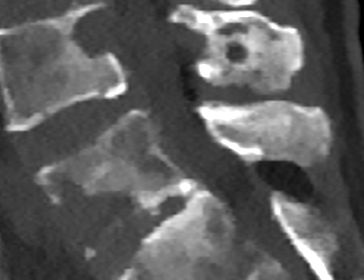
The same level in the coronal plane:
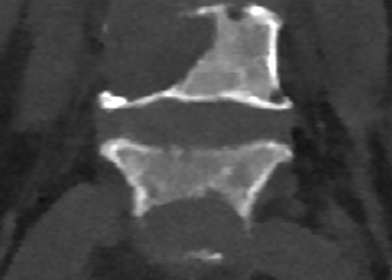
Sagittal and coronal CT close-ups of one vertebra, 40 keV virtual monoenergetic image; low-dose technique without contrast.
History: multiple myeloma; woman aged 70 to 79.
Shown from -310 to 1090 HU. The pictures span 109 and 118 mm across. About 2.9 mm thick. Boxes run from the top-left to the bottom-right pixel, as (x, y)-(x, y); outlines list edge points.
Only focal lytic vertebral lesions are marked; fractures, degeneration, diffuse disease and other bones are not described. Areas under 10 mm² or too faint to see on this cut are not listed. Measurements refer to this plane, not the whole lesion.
Lumbar spine.
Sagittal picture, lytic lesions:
| Finding | Size | Location |
|---|---|---|
| osteolytic lesion | 1.3 x 0.9 cm | (73, 13)-(104, 57) |
| osteolytic lesion | 2.3 x 1.2 cm | (60, 179)-(133, 222) |
| osteolytic lesion | 1.9 x 0.8 cm | outline (134, 129) (146, 134) (146, 155) (164, 162) (169, 170) (167, 174) (161, 170) (142, 170) (137, 151) (121, 142) (119, 133) (123, 132) (124, 141) (128, 143) |
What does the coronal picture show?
| Finding | Size | Location |
|---|---|---|
| osteolytic lesion | 3.8 x 1.6 cm | outline (205, 14) (213, 16) (217, 30) (213, 46) (194, 62) (180, 83) (135, 99) (114, 93) (115, 86) (140, 75) (146, 62) (161, 50) (158, 31) (162, 27) (178, 19) |
| osteolytic lesion | 0.5 x 0.4 cm | (270, 89)-(284, 103) |
| osteolytic lesion | 2.7 x 0.9 cm | (145, 191)-(235, 232) |
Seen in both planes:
The lesion at (73, 13)-(104, 57) (sagittal) is the one at (113, 14)-(217, 99) (coronal): 9 mm front to back, 31 mm side to side, 26 mm tall.
The lesion at (60, 179)-(133, 222) (sagittal) is the one at (145, 191)-(235, 232) (coronal): 22 mm front to back, 27 mm side to side, 13 mm tall.